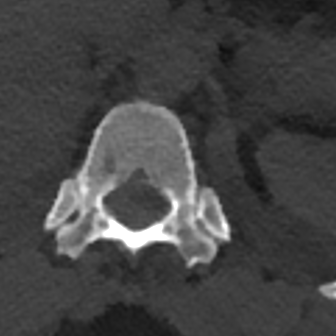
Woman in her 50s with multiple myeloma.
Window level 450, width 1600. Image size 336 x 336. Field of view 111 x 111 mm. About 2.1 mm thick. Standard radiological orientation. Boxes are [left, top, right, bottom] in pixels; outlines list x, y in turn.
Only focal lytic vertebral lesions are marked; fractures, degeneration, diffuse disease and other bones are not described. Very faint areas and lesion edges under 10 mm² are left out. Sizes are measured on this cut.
Spine CT, axial close-up, 40 keV virtual monoenergetic image; unenhanced low-dose dual-energy scan.
Region: thoracic spine.
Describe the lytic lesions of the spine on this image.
Osteolytic lesion, 5 x 2 mm, at [105, 158, 112, 173].
In all, one osteolytic lesion on this image.